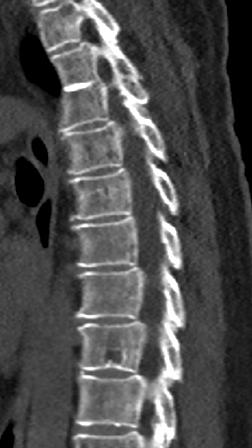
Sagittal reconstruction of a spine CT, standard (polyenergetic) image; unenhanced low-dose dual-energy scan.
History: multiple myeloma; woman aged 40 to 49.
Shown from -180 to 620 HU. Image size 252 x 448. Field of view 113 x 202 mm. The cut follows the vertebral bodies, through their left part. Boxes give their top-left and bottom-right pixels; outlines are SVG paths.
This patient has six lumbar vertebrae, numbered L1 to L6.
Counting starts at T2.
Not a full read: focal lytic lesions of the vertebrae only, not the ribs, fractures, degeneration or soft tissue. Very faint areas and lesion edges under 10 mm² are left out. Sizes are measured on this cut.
Vertebrae in view: T2 to T11.
Lesions:
[{"label": "osteolytic lesion", "size": "0.6 x 0.5 cm", "location": "x1=60 y1=5 x2=72 y2=15"},
{"label": "osteolytic lesion", "size": "0.5 x 0.3 cm", "location": "x1=66 y1=59 x2=72 y2=70"},
{"label": "osteolytic lesion", "size": "0.8 x 0.4 cm", "location": "x1=84 y1=142 x2=94 y2=159"},
{"label": "osteolytic lesion", "size": "1.4 x 0.8 cm", "location": "x1=104 y1=333 x2=122 y2=362", "density": "mean about 50 HU"}]